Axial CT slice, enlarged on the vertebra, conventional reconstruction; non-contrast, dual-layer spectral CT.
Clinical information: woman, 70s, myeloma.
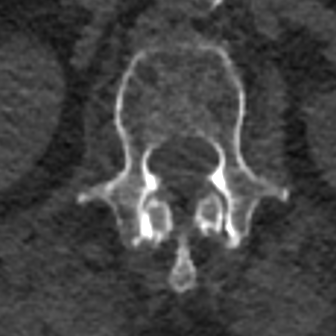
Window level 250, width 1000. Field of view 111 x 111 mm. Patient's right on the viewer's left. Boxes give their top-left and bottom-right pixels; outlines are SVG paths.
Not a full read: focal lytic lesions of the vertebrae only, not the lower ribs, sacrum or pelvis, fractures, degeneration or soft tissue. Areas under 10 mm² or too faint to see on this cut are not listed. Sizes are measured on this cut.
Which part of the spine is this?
Thoracic and lumbar spine.
Levels in the slice: T12 and L1.
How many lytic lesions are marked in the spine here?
One osteolytic lesion.
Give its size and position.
Osteolytic lesion, 8 x 5 mm, at x1=137 y1=65 x2=156 y2=83.